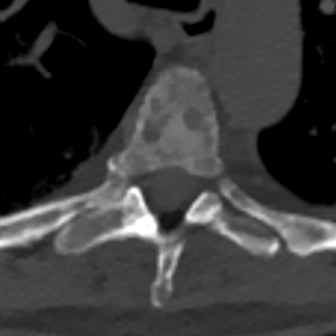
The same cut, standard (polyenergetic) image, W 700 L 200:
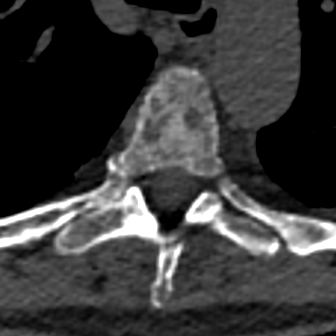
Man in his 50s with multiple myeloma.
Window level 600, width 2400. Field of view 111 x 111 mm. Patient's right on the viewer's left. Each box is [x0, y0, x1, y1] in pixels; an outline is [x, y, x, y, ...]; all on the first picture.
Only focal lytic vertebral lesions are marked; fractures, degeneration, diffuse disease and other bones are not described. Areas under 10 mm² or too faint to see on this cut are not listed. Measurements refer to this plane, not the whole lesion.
First image: transverse CT image centered on the spine, monoenergetic 40 keV image; non-contrast, dual-layer spectral CT.
Region: thoracic spine.
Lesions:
Osteolytic lesion, 8 mm, at [142, 120, 159, 142].
Osteolytic lesion, 4 mm, at [151, 98, 159, 111].
Osteolytic lesion, 10 mm, at [183, 107, 208, 132].